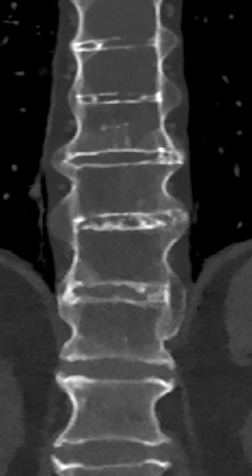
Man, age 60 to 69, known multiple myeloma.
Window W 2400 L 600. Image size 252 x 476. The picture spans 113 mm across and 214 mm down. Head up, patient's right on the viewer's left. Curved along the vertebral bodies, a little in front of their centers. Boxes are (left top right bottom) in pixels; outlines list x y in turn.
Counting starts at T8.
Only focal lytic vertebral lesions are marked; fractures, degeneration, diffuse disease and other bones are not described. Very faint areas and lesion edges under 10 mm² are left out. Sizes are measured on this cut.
Spine CT, coronal reformat, virtual monoenergetic reconstruction at 40 keV; low-dose, no contrast.
Levels shown: T8 to L3.
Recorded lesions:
- Focal osteolytic lesion, partly visible, outline (94 0 152 0 153 34 133 41 120 36 94 38 84 27 86 12).
- Focal osteolytic lesion, 35 mm, outline (136 46 154 49 152 93 93 92 88 88 84 64 89 59 97 52).
- Focal osteolytic lesion, 35 mm, outline (139 102 152 102 157 105 159 124 146 132 134 146 129 137 128 119 119 123 115 123 112 119 111 123 103 123 96 133 89 127 84 129 83 123 88 119 91 107).
- Focal osteolytic lesion, 44 mm, outline (139 165 167 167 157 176 159 189 153 194 157 198 156 208 148 211 80 211 79 170).
- Focal osteolytic lesion, 41 mm, outline (82 230 95 233 137 231 150 236 160 232 159 255 150 258 152 265 159 268 159 275 146 281 139 275 136 280 111 278 108 274 102 278 98 270 80 257).
- Focal osteolytic lesion, 38 mm, outline (99 302 113 305 122 302 144 309 160 306 159 315 152 323 152 343 148 352 143 352 137 344 130 347 125 336 120 338 120 350 108 347 104 332 101 343 90 334 87 335 90 342 86 343 86 337 80 330 82 315 78 311 88 303).